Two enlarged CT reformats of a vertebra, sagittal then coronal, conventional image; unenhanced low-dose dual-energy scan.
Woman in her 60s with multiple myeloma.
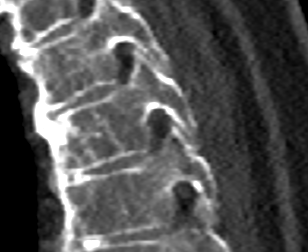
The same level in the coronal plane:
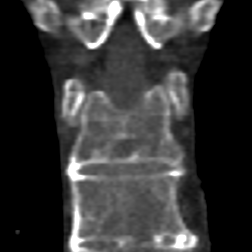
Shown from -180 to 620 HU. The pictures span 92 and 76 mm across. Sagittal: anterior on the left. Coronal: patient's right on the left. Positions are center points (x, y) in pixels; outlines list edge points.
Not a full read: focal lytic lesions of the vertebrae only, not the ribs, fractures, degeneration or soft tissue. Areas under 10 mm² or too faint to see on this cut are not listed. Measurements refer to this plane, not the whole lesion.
Region: thoracic spine.
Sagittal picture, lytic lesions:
11 mm focal lytic lesion, in 2 parts (size of the first), outline (110, 115) (137, 115) (135, 123) (139, 125) (140, 133) (130, 142) (119, 141) (109, 124) and outline (94, 139) (107, 139) (114, 146) (114, 153) (108, 156) (99, 155) (93, 148); attenuation near 80 HU.
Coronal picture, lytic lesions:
12 mm focal lytic lesion, outline (90, 121) (99, 122) (102, 132) (96, 139) (99, 145) (91, 148) (90, 155) (83, 158) (80, 147) (88, 132); attenuation near 80 HU. Focal lytic lesion, 7 mm, at center (125, 146).